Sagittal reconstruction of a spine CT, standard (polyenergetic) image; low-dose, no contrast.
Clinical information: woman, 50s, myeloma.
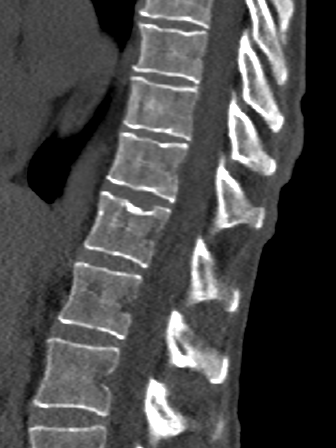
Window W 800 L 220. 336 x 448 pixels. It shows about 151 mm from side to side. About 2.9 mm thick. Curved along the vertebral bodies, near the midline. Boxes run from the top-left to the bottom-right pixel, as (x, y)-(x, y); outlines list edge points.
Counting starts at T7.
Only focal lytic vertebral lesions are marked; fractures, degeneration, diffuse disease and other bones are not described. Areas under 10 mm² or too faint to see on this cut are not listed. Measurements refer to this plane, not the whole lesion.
Levels shown: T7 to L3.
Findings:
8 x 6 mm lytic lesion, at (156, 41)-(168, 58). 6 x 4 mm lytic lesion, at (139, 168)-(148, 178). Lytic lesion, 16 x 8 mm, at (80, 280)-(101, 314); about 90 HU inside.
Total: three lytic lesions. The largest measures 16 x 8 mm.